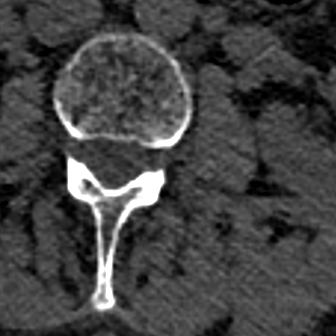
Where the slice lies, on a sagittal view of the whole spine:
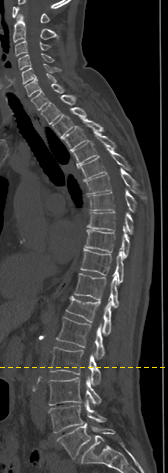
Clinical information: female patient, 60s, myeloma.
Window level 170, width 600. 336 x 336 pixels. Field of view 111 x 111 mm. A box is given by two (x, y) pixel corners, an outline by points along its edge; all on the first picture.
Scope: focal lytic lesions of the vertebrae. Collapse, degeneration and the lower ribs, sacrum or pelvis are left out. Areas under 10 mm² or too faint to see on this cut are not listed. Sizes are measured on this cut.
Top picture: transverse CT image centered on the spine, conventional image; non-contrast, dual-layer spectral CT.
This is L2.
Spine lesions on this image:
[{"label": "focal lytic lesion", "size": "8 x 5 mm", "location": "(71, 104)-(88, 124)"},
{"label": "focal lytic lesion", "size": "5 x 3 mm", "location": "(84, 69)-(94, 82)"},
{"label": "focal lytic lesion", "size": "13 x 7 mm", "location": "seen as 2 separate areas, of which the first was measured, outline (105, 42) (110, 42) (117, 54) (125, 54) (135, 63) (124, 65) (116, 60) (112, 65) (107, 64) (106, 57) (101, 52) (101, 46) and (151, 66)-(165, 79)"},
{"label": "focal lytic lesion", "size": "8 x 6 mm", "location": "(122, 95)-(143, 118)"}]